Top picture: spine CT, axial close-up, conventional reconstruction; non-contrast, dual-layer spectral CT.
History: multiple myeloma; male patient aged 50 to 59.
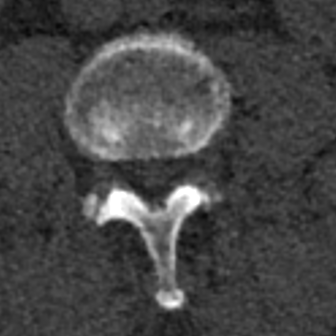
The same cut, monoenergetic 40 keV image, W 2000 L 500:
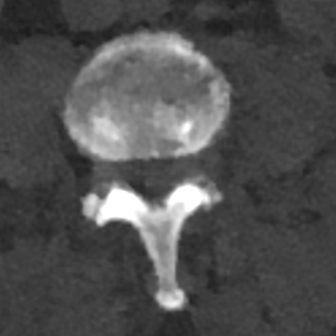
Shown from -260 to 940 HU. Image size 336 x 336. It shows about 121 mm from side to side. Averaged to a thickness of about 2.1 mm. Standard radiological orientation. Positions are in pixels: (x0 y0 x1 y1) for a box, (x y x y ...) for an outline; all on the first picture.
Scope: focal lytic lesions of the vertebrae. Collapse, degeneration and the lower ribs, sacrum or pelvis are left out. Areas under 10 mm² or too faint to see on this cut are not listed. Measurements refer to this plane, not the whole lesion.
Region: lumbar spine.
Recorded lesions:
Lytic lesion, 7 by 5 mm, at (197 76 212 93).
In all, one lytic lesion on this image.